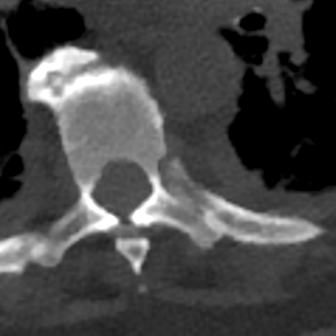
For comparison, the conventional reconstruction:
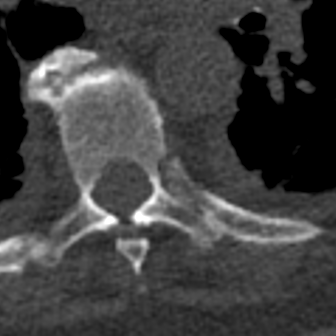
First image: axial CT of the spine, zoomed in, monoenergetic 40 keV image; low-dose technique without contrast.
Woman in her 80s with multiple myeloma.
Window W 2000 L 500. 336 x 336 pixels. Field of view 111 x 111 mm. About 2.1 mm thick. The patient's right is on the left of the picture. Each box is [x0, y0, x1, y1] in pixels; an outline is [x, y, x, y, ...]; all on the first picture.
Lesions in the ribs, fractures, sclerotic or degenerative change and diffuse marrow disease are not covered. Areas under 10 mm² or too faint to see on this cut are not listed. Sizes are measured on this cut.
The slice lies in the thoracic spine.
Vertebra: [34, 49, 219, 265].
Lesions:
No lytic lesion was outlined on this cut.